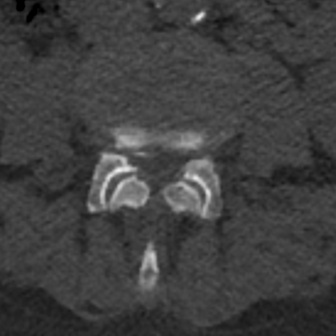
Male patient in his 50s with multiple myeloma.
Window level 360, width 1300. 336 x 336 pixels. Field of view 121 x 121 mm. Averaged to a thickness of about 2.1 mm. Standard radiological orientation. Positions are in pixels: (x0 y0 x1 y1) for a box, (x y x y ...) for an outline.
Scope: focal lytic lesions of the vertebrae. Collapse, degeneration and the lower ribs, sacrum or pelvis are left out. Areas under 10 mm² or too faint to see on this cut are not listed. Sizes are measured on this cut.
Axial CT slice, enlarged on the vertebra, standard (polyenergetic) image; non-contrast, dual-layer spectral CT.
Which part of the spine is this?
The slice lies in the lumbar spine.
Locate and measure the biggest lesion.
No lytic lesion was outlined on this cut.